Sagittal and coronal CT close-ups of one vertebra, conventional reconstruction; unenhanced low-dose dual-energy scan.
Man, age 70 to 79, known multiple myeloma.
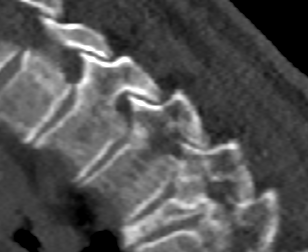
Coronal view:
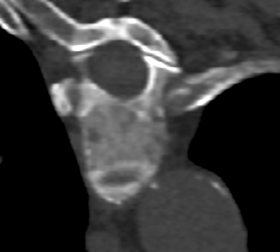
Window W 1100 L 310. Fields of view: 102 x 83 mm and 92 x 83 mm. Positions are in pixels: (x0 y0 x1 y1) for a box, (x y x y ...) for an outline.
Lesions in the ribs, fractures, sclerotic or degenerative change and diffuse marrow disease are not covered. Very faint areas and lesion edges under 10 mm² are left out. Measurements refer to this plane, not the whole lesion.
The pictures show the thoracic spine.
Centered on T4. Neighbors in view: T2, T3, T5, T6 and T7.
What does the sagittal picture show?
| Label | Size on this cut | Position |
|---|---|---|
| focal osteolytic lesion | 6 by 5 mm | (74 126 88 142) |
| focal osteolytic lesion | 7 by 4 mm | (122 164 143 178) |
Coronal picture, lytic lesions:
| Label | Size on this cut | Position |
|---|---|---|
| focal osteolytic lesion | 6 by 4 mm | (88 127 101 143) |
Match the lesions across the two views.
Sagittal (74 126 88 142) matches coronal (88 127 101 143).